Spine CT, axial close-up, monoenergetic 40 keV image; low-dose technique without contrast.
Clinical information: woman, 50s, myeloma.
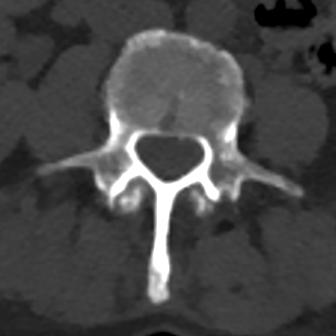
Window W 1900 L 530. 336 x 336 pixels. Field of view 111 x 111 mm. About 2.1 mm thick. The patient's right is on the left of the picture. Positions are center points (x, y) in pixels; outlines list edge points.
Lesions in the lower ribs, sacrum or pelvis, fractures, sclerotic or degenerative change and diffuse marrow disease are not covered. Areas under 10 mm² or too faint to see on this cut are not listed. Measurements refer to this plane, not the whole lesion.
Region: lumbar spine.
Findings:
No lytic lesion is recorded on this cut.